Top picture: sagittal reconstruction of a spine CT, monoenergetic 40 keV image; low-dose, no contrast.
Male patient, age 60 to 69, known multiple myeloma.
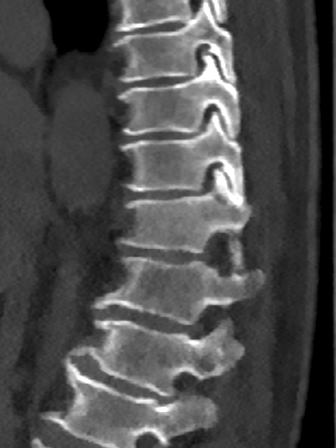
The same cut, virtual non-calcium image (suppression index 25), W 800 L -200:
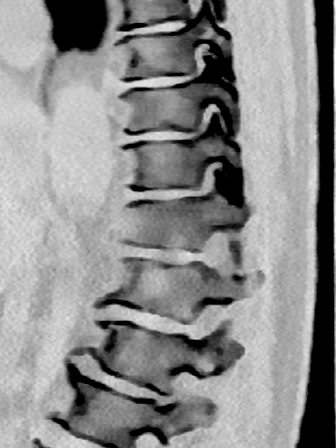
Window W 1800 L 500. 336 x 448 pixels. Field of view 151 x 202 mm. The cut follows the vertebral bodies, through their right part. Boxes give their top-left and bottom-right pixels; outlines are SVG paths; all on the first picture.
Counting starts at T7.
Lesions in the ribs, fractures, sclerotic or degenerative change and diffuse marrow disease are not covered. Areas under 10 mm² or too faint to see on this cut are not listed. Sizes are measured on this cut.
The image shows T7 to L2.
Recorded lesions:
No lytic lesion is recorded on this cut.